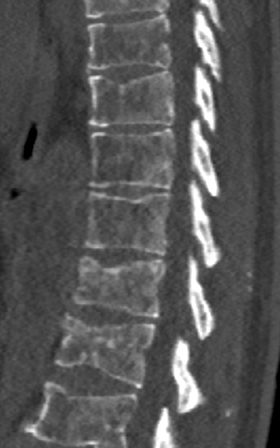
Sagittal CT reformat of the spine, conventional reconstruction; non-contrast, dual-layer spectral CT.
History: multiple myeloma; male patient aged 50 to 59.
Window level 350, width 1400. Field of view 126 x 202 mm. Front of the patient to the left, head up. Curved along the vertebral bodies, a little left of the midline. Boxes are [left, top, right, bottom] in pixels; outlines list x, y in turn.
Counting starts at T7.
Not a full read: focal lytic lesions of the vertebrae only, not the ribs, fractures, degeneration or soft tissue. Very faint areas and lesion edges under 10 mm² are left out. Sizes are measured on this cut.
Levels shown: T7 to L2.
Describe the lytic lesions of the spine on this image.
| Finding | Size | Location |
|---|---|---|
| lytic lesion | 22 x 17 mm | outline [107, 24, 113, 24, 112, 30, 121, 34, 123, 44, 126, 47, 137, 43, 136, 41, 129, 41, 130, 36, 138, 37, 142, 46, 138, 48, 135, 57, 128, 58, 124, 56, 123, 52, 119, 52, 117, 59, 106, 58, 98, 63, 95, 58, 96, 45, 105, 42, 103, 33] |
| lytic lesion | 18 x 8 mm | outline [156, 25, 159, 26, 160, 32, 167, 33, 167, 42, 164, 42, 162, 39, 155, 50, 155, 58, 152, 61, 144, 61, 143, 59, 146, 56, 145, 53, 149, 50, 153, 42, 150, 36, 156, 34, 153, 30] |
| lytic lesion | 14 x 11 mm | in 2 parts (size of the first), [124, 84, 148, 113] and [96, 88, 118, 120] |
| lytic lesion | 34 x 21 mm | outline [105, 136, 109, 136, 119, 144, 114, 155, 105, 159, 104, 161, 109, 164, 127, 164, 126, 160, 134, 159, 131, 148, 149, 146, 152, 144, 152, 138, 159, 139, 159, 145, 154, 148, 161, 153, 143, 158, 144, 160, 140, 162, 141, 177, 139, 179, 97, 182, 96, 173, 99, 168, 100, 152, 96, 142] |
| lytic lesion | 26 x 17 mm | in 2 parts (size of the first), outline [95, 200, 102, 202, 112, 200, 112, 213, 114, 215, 121, 215, 127, 220, 141, 220, 146, 226, 144, 228, 143, 225, 140, 224, 135, 227, 125, 227, 128, 224, 119, 221, 115, 226, 116, 230, 111, 230, 113, 235, 110, 238, 101, 238, 99, 222, 94, 211] and [132, 204, 148, 214] |
| lytic lesion | 10 x 7 mm | [124, 272, 144, 287] |
| lytic lesion | 7 x 6 mm | [67, 347, 80, 360] |
| lytic lesion | 6 x 5 mm | [123, 363, 133, 374] |
| lytic lesion | 21 x 13 mm | in 2 parts (size of the first), [41, 393, 76, 439] and [109, 418, 119, 427] |
| lytic lesion | 5 x 3 mm | [86, 426, 95, 433] |
| lytic lesion | 6 x 3 mm | [119, 406, 131, 413] |